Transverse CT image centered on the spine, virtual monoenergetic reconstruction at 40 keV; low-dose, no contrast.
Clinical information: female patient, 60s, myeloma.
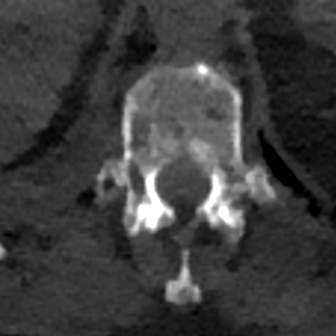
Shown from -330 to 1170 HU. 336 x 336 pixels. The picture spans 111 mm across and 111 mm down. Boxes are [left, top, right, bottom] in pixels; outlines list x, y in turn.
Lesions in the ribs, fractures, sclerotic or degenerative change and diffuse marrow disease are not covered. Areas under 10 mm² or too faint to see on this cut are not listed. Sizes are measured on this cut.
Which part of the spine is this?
The slice lies in the thoracic spine.
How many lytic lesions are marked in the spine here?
Three focal osteolytic lesions.
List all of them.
Focal osteolytic lesion, 11 x 6 mm, outline [135, 118, 145, 121, 150, 129, 146, 144, 136, 150, 130, 145, 133, 140].
Focal osteolytic lesion, 10 x 5 mm, outline [131, 166, 138, 167, 138, 172, 144, 182, 143, 194, 140, 194, 130, 183].
Focal osteolytic lesion, 6 x 3 mm, at [207, 109, 223, 120].